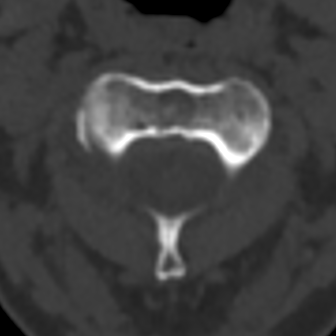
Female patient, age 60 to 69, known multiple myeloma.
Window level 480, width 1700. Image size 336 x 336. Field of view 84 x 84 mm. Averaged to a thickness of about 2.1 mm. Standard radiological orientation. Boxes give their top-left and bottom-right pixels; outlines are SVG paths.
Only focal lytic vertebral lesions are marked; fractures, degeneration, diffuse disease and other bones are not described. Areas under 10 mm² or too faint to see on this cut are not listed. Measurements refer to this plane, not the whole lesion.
Spine CT, axial close-up, conventional reconstruction; non-contrast, dual-layer spectral CT.
Level: C2.
C2 lies at x1=81 y1=74 x2=270 y2=279.
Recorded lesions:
- 9 x 5 mm osteolytic lesion, outline M174 90L187 93L195 101L194 107L185 112L175 103L164 106L160 97Z.